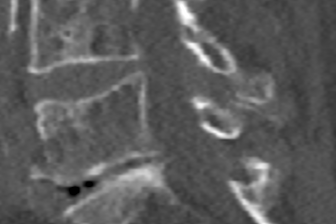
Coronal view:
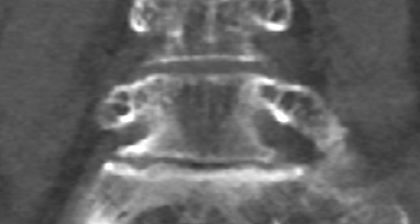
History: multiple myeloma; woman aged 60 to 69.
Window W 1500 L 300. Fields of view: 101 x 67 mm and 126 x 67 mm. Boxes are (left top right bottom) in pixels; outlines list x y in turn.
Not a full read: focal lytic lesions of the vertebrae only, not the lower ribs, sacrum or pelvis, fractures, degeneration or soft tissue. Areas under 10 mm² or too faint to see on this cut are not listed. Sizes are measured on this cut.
Sagittal and coronal CT close-ups of one vertebra, standard (polyenergetic) image; low-dose technique without contrast.
Region: lumbar spine.
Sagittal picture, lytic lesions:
| Finding | Size | Location |
|---|---|---|
| focal lytic lesion | partly shown, about 20 HU inside | in 3 parts, (114 0 132 54), (44 0 75 20) and (90 28 107 54) |
| focal lytic lesion | 13 mm, about 40 HU inside | outline (62 121 69 123 79 139 76 143 66 146 62 161 59 162 56 153 47 148 47 143 60 133) |
| focal lytic lesion | 15 mm, about 20 HU inside | (109 85 137 136) |
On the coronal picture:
| Label | Size on this cut | Position |
|---|---|---|
| focal lytic lesion | partly shown | (187 0 205 30) |
| focal lytic lesion | 19 mm, about 20 HU inside | (177 84 233 142) |
| focal lytic lesion | 8 mm | (284 93 309 105) |
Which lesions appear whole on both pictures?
Sagittal (109 85 137 136) matches coronal (177 84 233 142); AP 8 mm, transverse 17 mm, craniocaudal 18 mm.